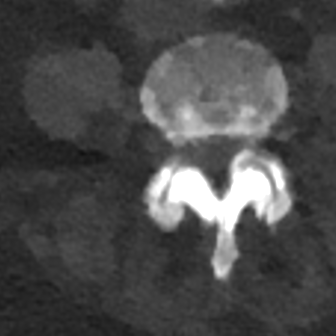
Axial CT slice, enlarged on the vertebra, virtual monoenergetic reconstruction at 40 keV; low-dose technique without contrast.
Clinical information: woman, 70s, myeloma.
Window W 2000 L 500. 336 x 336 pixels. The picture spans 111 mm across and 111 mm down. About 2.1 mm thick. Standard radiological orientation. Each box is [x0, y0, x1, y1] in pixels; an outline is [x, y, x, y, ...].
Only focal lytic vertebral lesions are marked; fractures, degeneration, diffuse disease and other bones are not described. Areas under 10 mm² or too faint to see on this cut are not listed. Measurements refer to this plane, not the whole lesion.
The slice lies in the lumbar spine.
The slice cuts parts of L4 and L5.
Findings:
No focal lytic lesion is marked on this image.